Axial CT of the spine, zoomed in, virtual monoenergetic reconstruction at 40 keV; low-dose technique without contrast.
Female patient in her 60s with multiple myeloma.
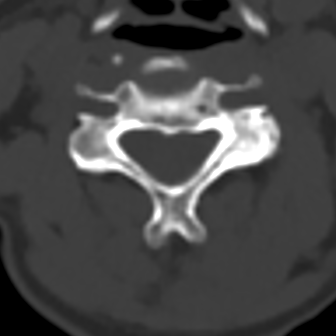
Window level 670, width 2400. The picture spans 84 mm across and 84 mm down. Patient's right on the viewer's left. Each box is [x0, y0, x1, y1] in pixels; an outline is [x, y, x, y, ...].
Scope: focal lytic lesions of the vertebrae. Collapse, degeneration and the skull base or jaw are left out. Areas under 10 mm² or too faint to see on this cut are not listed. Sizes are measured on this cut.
The slice lies in the cervical spine.
The vertebra's cross-section is at [70, 78, 281, 245].
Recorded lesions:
No lytic lesion was outlined on this cut.